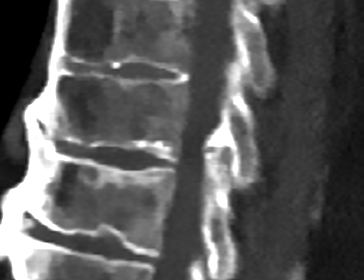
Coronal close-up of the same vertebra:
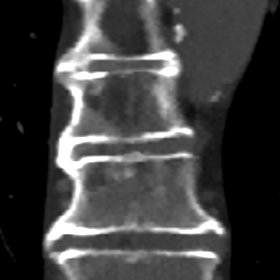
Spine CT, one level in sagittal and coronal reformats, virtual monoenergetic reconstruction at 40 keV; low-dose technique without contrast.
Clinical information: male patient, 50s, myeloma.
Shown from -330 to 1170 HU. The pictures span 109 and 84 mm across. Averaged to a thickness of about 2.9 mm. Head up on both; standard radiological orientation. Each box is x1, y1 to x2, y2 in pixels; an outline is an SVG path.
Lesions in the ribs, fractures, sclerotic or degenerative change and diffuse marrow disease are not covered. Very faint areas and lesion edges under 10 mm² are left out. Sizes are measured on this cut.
Region: thoracic spine.
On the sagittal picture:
Partly shown lytic lesion, at x1=68 y1=0 x2=112 y2=58.
17 by 12 mm lytic lesion, at x1=58 y1=77 x2=103 y2=129.
10 by 7 mm lytic lesion, at x1=128 y1=111 x2=155 y2=138.
13 by 5 mm lytic lesion, at x1=55 y1=165 x2=77 y2=207.
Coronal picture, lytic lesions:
- Partly shown lytic lesion, at x1=98 y1=0 x2=146 y2=55.
- 18 by 14 mm lytic lesion, outline M113 76L129 78L127 96L132 102L139 98L143 100L137 109L136 123L132 119V103H129L124 111L129 118L126 124L118 126L112 119H107L99 109L91 108L85 98L90 87L91 92L98 95L108 86Z.
- 7 by 5 mm lytic lesion, at x1=89 y1=165 x2=106 y2=187.
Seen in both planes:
The lesion at x1=58 y1=77 x2=103 y2=129 (sagittal) is the one at x1=85 y1=76 x2=143 y2=126 (coronal): 14 mm front to back, 18 mm side to side, 16 mm tall.
The lesion at x1=55 y1=165 x2=77 y2=207 (sagittal) is the one at x1=89 y1=165 x2=106 y2=187 (coronal): 7 mm front to back, 5 mm side to side, 13 mm tall.